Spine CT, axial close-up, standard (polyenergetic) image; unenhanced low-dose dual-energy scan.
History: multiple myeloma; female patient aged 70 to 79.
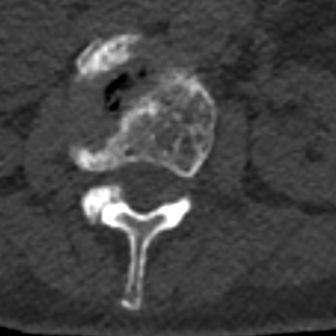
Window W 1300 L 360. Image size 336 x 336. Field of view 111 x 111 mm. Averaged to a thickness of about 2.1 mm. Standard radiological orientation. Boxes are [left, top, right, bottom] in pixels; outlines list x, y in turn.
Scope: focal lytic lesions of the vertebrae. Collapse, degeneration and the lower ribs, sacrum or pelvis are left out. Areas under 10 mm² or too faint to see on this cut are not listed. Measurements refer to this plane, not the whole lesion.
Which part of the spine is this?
The slice lies in the lumbar spine.
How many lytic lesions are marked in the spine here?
One focal osteolytic lesion.
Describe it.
19 x 8 mm focal osteolytic lesion, in 2 parts (size of the first), outline [192, 100, 195, 101, 192, 108, 192, 121, 181, 124, 180, 131, 172, 142, 171, 151, 162, 149, 155, 142, 155, 134, 168, 129, 173, 121, 180, 120, 182, 112] and [181, 135, 192, 152].